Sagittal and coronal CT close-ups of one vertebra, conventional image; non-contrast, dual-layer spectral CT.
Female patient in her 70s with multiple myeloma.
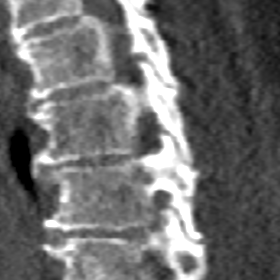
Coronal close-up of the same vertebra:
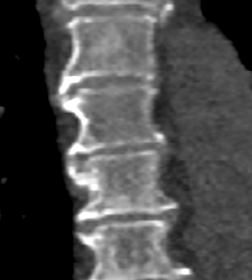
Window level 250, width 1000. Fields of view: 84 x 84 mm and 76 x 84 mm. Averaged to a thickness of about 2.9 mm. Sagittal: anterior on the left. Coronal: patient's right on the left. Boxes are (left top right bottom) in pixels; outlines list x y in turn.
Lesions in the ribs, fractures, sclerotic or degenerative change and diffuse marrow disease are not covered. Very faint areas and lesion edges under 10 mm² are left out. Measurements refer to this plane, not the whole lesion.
The pictures show the thoracic spine.
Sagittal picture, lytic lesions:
- 7 mm lytic lesion, at (73 48 94 63).
- 9 mm lytic lesion, at (56 121 68 149).
- 8 mm lytic lesion, at (92 116 111 140).
- 5 mm lytic lesion, at (115 185 130 201).
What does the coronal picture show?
7 mm lytic lesion, at (89 114 103 137).
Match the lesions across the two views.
The lesion at (56 121 68 149) (sagittal) is the one at (89 114 103 137) (coronal): 4 mm front to back, 4 mm side to side, 8 mm tall.